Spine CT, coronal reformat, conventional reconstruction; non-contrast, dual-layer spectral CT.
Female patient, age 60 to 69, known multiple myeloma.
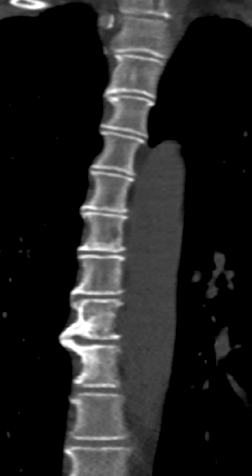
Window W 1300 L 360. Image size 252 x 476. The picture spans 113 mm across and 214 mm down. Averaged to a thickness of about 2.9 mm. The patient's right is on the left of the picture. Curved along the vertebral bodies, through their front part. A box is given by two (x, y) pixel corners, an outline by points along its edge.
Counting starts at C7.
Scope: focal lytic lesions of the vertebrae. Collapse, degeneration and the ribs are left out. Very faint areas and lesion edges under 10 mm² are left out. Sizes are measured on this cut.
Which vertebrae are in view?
The image shows C7 to T11.
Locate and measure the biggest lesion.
- Focal lytic lesion, 4 x 3 mm, at (109, 230)-(117, 237).